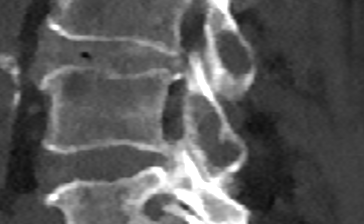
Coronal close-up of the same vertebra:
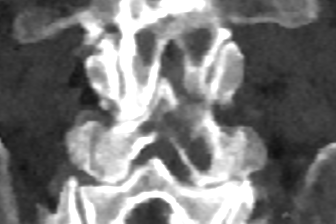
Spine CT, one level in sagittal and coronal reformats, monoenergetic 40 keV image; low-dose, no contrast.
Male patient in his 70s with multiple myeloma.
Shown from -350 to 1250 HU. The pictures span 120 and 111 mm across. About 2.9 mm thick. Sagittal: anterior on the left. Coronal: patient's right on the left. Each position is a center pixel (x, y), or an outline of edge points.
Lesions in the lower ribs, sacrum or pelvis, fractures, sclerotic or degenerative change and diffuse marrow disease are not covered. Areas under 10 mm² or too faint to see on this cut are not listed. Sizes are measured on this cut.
Lumbar spine.
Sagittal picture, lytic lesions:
15 mm osteolytic lesion, outline (222, 34) (232, 34) (244, 48) (250, 62) (246, 71) (240, 73) (231, 71) (222, 61) (218, 51) (218, 41). Osteolytic lesion, 10 mm, outline (225, 143) (238, 147) (238, 152) (229, 162) (218, 165) (210, 158) (210, 151) (213, 145).
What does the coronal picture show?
Osteolytic lesion, 11 mm, outline (202, 28) (210, 37) (207, 41) (207, 48) (201, 57) (195, 60) (187, 48) (190, 41) (188, 34). 10 mm osteolytic lesion, outline (198, 141) (201, 142) (209, 158) (203, 169) (191, 160) (188, 149) (192, 143).
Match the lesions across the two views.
The lesion at center (234, 53) (sagittal) is the one at center (198, 44) (coronal): 11 mm front to back, 8 mm side to side, 13 mm tall.
Sagittal center (224, 154) matches coronal center (198, 155); AP 9 mm, transverse 7 mm, craniocaudal 9 mm.